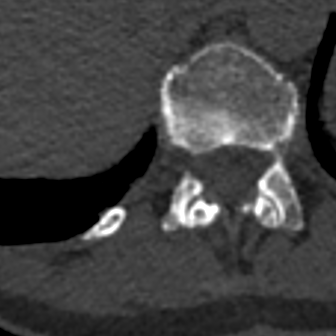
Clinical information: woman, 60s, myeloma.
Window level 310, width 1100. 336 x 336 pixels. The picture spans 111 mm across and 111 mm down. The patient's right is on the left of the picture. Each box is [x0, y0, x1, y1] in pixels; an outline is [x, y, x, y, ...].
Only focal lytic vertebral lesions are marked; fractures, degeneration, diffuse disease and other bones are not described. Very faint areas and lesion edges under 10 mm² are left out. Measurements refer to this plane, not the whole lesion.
Spine CT, axial close-up, conventional reconstruction; unenhanced low-dose dual-energy scan.
Thoracic and lumbar spine.
Levels in the slice: T12 and L1.
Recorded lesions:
- 0.6 x 0.3 cm osteolytic lesion, at [191, 57, 204, 71].